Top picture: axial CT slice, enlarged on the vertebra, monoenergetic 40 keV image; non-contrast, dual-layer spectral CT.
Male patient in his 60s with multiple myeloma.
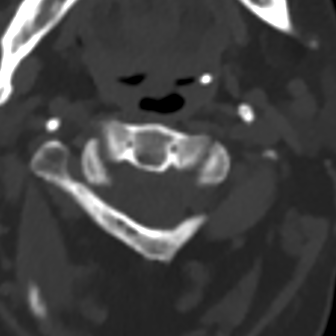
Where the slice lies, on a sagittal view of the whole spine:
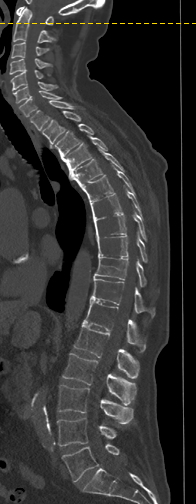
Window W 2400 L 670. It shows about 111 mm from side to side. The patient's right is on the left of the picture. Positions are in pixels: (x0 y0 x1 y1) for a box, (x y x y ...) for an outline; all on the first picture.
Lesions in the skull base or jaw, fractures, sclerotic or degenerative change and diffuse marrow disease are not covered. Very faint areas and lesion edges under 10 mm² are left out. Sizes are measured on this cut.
Levels in the slice: C1 and C2.
Lesions:
No lytic lesion was outlined on this cut.